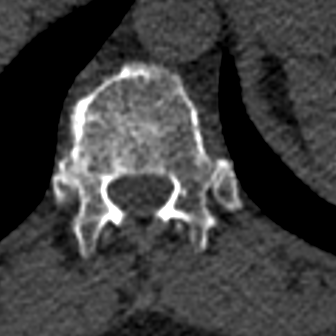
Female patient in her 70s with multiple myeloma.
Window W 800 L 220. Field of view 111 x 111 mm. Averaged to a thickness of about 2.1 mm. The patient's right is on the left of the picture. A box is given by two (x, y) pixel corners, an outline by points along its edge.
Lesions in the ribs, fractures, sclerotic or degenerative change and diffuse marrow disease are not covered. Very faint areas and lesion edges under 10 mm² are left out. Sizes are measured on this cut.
Transverse CT image centered on the spine, standard (polyenergetic) image; unenhanced low-dose dual-energy scan.
Region: thoracic spine.
Vertebra: (63, 64)-(216, 256).
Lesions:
8 x 5 mm focal osteolytic lesion, at (180, 188)-(199, 209).
In all, one focal osteolytic lesion on this image.